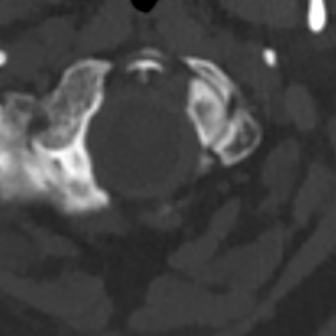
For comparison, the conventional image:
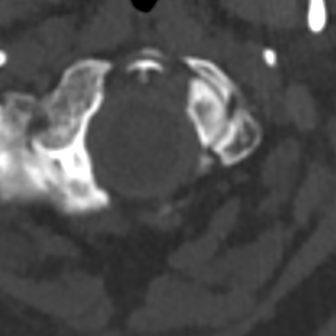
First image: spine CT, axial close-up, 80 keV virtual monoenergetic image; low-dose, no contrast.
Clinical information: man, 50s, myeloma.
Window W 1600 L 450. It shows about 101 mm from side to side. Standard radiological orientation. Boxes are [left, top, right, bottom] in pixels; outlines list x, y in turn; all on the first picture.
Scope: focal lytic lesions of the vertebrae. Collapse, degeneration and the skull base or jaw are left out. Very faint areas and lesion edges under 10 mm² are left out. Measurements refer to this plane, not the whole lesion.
This is C1.
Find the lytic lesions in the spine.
No focal lytic lesion is marked on this image.